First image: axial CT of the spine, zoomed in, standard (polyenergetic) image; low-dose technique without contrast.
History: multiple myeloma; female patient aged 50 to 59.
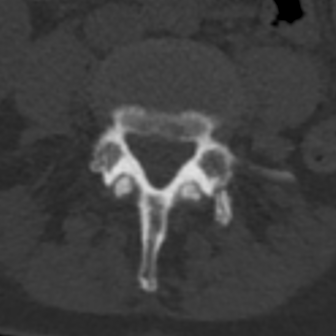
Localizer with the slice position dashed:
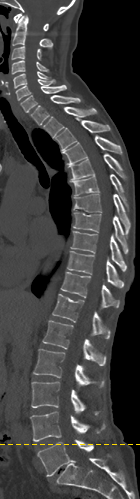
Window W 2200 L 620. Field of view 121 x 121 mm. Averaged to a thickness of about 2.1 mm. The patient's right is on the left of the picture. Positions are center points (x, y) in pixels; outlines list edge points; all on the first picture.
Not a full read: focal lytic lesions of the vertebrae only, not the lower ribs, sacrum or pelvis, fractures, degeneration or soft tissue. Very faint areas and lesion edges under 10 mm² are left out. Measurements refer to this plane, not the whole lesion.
The slice cuts parts of L4 and L5.
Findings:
No lytic lesion is recorded on this cut.